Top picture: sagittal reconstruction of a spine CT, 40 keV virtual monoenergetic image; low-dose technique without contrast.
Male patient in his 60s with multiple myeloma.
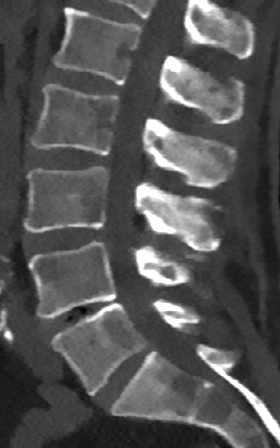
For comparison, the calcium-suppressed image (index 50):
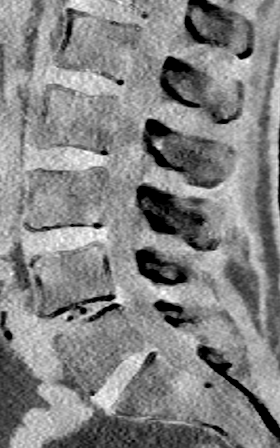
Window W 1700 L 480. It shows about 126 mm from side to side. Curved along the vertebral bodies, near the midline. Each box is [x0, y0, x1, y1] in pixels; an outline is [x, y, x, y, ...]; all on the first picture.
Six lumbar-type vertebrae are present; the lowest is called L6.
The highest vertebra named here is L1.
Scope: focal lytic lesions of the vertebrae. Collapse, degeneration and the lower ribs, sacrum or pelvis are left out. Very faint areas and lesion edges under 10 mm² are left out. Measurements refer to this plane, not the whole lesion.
Vertebrae in view: L1 to L6.
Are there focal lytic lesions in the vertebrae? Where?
No focal lytic lesion is marked on this image.